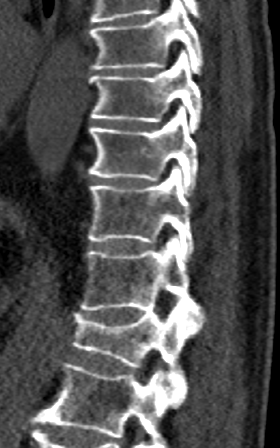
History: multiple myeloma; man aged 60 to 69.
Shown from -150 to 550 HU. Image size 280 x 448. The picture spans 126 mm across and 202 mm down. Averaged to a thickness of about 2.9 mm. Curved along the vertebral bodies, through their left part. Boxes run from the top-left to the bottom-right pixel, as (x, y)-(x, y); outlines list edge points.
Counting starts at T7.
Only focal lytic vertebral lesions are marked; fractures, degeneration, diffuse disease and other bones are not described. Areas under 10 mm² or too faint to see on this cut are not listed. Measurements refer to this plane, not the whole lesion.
Spine CT, sagittal reformat, standard (polyenergetic) image; low-dose, no contrast.
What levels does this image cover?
Levels shown: T7 to L3.
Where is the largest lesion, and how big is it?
14 mm osteolytic lesion, at (98, 387)-(128, 411).
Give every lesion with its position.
5 mm osteolytic lesion, at (169, 272)-(176, 281).
14 mm osteolytic lesion, at (98, 387)-(128, 411).